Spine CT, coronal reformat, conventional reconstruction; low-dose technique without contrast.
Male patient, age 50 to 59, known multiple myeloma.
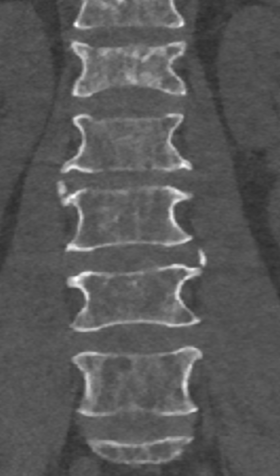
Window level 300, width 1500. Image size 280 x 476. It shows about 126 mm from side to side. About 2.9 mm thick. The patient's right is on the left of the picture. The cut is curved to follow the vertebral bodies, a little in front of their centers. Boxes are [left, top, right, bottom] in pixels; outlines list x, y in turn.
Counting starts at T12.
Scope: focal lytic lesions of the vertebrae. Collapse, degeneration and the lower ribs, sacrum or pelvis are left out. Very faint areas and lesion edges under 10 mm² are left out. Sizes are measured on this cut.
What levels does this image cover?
Levels shown: T12 to L5.
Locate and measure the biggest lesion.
Focal osteolytic lesion, 36 x 17 mm, outline [91, 276, 101, 279, 100, 285, 104, 288, 109, 285, 110, 279, 119, 279, 117, 283, 120, 286, 127, 284, 130, 287, 128, 290, 107, 292, 116, 297, 142, 296, 146, 300, 150, 294, 148, 291, 150, 286, 159, 286, 165, 291, 164, 299, 153, 309, 145, 309, 141, 302, 139, 307, 114, 306, 115, 311, 112, 313, 89, 312, 92, 296, 86, 286, 86, 281].
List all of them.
- Focal osteolytic lesion, 6 x 3 mm, at [162, 78, 173, 85].
- Focal osteolytic lesion, 5 x 2 mm, at [168, 47, 178, 52].
- Focal osteolytic lesion, 25 x 21 mm, seen as 3 separate areas, of which the first was measured, outline [82, 120, 87, 120, 91, 123, 90, 132, 93, 135, 102, 135, 110, 124, 123, 123, 125, 127, 131, 128, 130, 131, 121, 133, 118, 137, 111, 138, 115, 146, 105, 147, 102, 150, 113, 157, 115, 162, 113, 165, 104, 169, 100, 166, 100, 160, 93, 159, 93, 152, 86, 141, 87, 133], [156, 145, 168, 164] and [161, 118, 172, 129].
- Focal osteolytic lesion, 25 x 15 mm, seen as 3 separate areas, of which the first was measured, outline [84, 194, 110, 194, 109, 197, 113, 199, 112, 201, 104, 201, 94, 210, 98, 216, 98, 221, 96, 223, 98, 237, 103, 240, 112, 241, 90, 244, 85, 242, 82, 238, 84, 235, 82, 228, 84, 225, 84, 212, 80, 201], [140, 192, 168, 240] and outline [131, 194, 144, 194, 146, 197, 144, 203, 145, 209, 135, 210, 130, 214, 133, 221, 130, 232, 135, 236, 134, 238, 129, 238, 127, 235, 122, 234, 122, 228, 118, 223, 118, 220, 124, 211, 115, 206, 125, 205].
- Focal osteolytic lesion, 36 x 17 mm, outline [91, 276, 101, 279, 100, 285, 104, 288, 109, 285, 110, 279, 119, 279, 117, 283, 120, 286, 127, 284, 130, 287, 128, 290, 107, 292, 116, 297, 142, 296, 146, 300, 150, 294, 148, 291, 150, 286, 159, 286, 165, 291, 164, 299, 153, 309, 145, 309, 141, 302, 139, 307, 114, 306, 115, 311, 112, 313, 89, 312, 92, 296, 86, 286, 86, 281].
- Focal osteolytic lesion, 5 x 4 mm, at [181, 312, 191, 321].
- Focal osteolytic lesion, 28 x 12 mm, seen as 2 separate areas, of which the first was measured, outline [118, 356, 125, 356, 130, 362, 130, 368, 125, 371, 119, 371, 115, 376, 117, 384, 111, 390, 113, 404, 108, 405, 102, 411, 95, 411, 97, 400, 101, 392, 101, 370, 103, 368, 103, 362] and [86, 357, 92, 367].
- Focal osteolytic lesion, 21 x 14 mm, seen as 2 separate areas, of which the first was measured, outline [148, 378, 150, 378, 153, 384, 158, 388, 163, 388, 165, 386, 178, 388, 182, 395, 182, 399, 178, 399, 173, 390, 166, 394, 163, 407, 157, 404, 151, 408, 142, 407, 136, 402, 138, 398, 137, 395, 147, 391, 149, 385, 147, 381] and [161, 355, 180, 380].